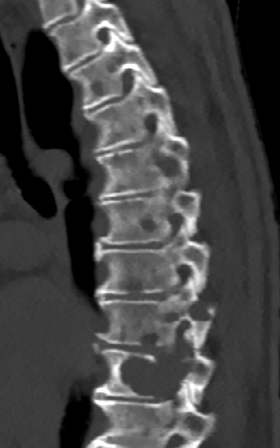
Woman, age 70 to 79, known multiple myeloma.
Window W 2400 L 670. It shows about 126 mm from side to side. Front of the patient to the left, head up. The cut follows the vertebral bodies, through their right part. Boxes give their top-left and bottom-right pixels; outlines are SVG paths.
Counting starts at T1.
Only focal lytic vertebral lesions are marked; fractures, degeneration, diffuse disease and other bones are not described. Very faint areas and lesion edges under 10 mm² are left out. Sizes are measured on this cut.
Sagittal reconstruction of a spine CT, virtual monoenergetic reconstruction at 40 keV; low-dose, no contrast.
Levels shown: T1 to T10.
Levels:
T1: x1=38 y1=0 x2=76 y2=27
T2: x1=49 y1=0 x2=132 y2=70
T3: x1=69 y1=31 x2=156 y2=109
T4: x1=86 y1=74 x2=175 y2=151
T5: x1=97 y1=121 x2=189 y2=197
T6: x1=101 y1=190 x2=200 y2=244
T7: x1=96 y1=229 x2=208 y2=293
T8: x1=98 y1=276 x2=215 y2=347
T9: x1=94 y1=331 x2=213 y2=403
T10: x1=88 y1=388 x2=215 y2=447
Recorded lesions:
Lytic lesion, 7 x 5 mm, at x1=92 y1=81 x2=102 y2=94. Lytic lesion, 8 x 6 mm, at x1=140 y1=215 x2=154 y2=232. Lytic lesion, 8 x 4 mm, at x1=125 y1=281 x2=141 y2=290. 8 x 5 mm lytic lesion, at x1=142 y1=333 x2=157 y2=344. Lytic lesion, 6 x 4 mm, at x1=164 y1=313 x2=176 y2=321. Lytic lesion, 32 x 17 mm, outline M131 356L147 360L149 364H154L158 356H178L191 366L182 378L157 379L150 393L139 394L123 379V364Z.
Summary: six lytic lesions. The largest measures 32 x 17 mm.